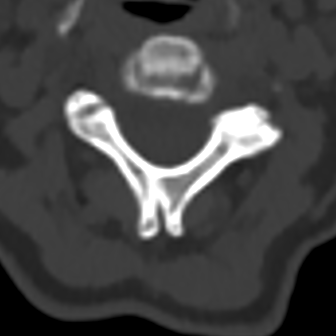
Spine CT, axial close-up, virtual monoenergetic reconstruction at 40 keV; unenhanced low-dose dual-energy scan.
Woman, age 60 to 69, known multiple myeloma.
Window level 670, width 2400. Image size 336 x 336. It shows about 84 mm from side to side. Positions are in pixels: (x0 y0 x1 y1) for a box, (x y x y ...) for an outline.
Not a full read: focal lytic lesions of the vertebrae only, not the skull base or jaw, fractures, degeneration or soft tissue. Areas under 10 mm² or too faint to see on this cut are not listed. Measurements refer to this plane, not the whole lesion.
The slice cuts parts of C2 and C3.
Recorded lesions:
No focal lytic lesion is marked on this image.